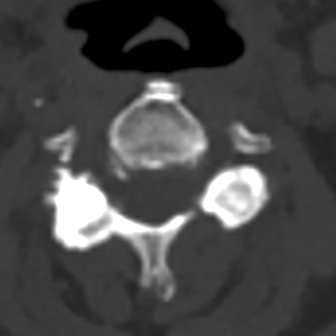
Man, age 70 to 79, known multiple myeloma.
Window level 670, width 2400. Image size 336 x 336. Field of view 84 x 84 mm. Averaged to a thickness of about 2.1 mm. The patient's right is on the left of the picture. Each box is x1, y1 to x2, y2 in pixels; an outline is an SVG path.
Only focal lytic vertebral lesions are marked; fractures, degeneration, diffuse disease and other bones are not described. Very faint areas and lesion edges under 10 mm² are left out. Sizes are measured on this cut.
Spine CT, axial close-up, 40 keV virtual monoenergetic image; unenhanced low-dose dual-energy scan.
Cervical spine.
Lesions:
No lytic lesion is recorded on this cut.